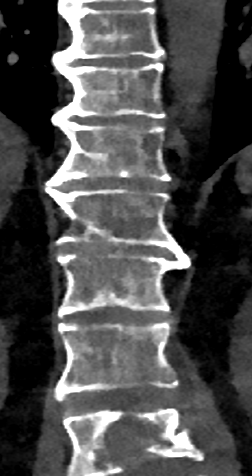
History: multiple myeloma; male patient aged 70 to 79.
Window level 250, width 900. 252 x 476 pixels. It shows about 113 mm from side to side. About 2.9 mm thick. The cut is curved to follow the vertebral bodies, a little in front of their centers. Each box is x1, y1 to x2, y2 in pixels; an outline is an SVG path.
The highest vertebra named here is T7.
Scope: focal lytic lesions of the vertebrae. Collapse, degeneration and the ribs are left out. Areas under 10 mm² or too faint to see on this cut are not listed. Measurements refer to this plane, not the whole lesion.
Coronal reconstruction of a spine CT, 40 keV virtual monoenergetic image; non-contrast, dual-layer spectral CT.
Levels shown: T7 to L2.
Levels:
T7: x1=58 y1=0 x2=151 y2=5
T8: x1=54 y1=6 x2=162 y2=62
T9: x1=54 y1=64 x2=164 y2=117
T10: x1=48 y1=119 x2=168 y2=184
T11: x1=48 y1=190 x2=186 y2=259
T12: x1=58 y1=254 x2=188 y2=314
L1: x1=56 y1=324 x2=178 y2=396
L2: x1=63 y1=409 x2=202 y2=475
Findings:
Focal lytic lesion, 9 x 8 mm, in 2 parts (size of the first), x1=134 y1=34 x2=154 y2=52 and x1=128 y1=20 x2=142 y2=29. Focal lytic lesion, 11 x 8 mm, at x1=141 y1=133 x2=157 y2=156. Focal lytic lesion, 8 x 6 mm, at x1=70 y1=220 x2=85 y2=235. 5 x 4 mm focal lytic lesion, at x1=113 y1=227 x2=122 y2=236. Focal lytic lesion, 5 x 4 mm, at x1=136 y1=284 x2=144 y2=293. Focal lytic lesion, 36 x 21 mm, outline M123 416H132L159 425V435L170 442V445L161 446L150 440L142 453L132 457L126 464L107 462L104 468H98L94 462L95 455L104 447L102 436L114 421Z.
Summary: six focal lytic lesions. The largest measures 36 x 21 mm.